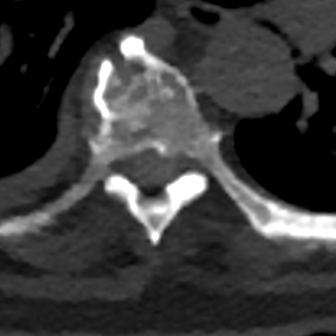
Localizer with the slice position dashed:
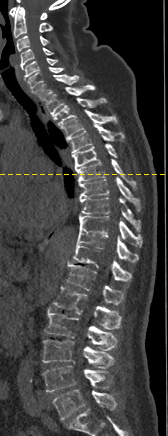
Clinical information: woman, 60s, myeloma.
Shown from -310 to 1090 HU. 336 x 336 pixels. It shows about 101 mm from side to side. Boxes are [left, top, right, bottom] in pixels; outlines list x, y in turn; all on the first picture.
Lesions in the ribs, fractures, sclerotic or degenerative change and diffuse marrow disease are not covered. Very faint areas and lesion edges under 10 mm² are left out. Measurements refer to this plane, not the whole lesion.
Top picture: transverse CT image centered on the spine, 40 keV virtual monoenergetic image; low-dose technique without contrast.
Levels in the slice: T6 and T7.
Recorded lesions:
Osteolytic lesion, 15 x 9 mm, outline [117, 55, 126, 60, 138, 60, 146, 70, 133, 75, 128, 85, 121, 85, 117, 97, 107, 98, 105, 94, 111, 87, 121, 85, 112, 61]. Osteolytic lesion, 7 x 2 mm, at [113, 122, 125, 140]. Osteolytic lesion, 6 x 3 mm, at [131, 128, 149, 140]. Osteolytic lesion, 11 x 4 mm, outline [162, 73, 171, 73, 175, 77, 185, 91, 184, 101, 178, 101, 176, 90, 164, 84, 160, 76].
In all, four osteolytic lesions on this image. Largest: 15 x 9 mm.